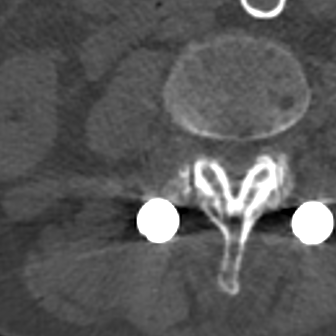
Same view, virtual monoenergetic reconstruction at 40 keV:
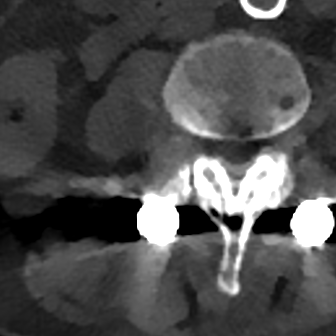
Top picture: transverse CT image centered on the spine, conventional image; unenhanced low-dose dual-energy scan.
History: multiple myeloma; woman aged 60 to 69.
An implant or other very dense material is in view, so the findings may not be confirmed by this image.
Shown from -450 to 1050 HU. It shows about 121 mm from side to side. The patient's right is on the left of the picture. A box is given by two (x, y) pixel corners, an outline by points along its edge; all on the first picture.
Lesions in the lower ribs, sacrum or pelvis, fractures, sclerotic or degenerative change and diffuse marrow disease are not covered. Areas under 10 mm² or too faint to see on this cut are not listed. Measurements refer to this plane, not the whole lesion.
Lumbar spine.
The vertebra's cross-section is at (163, 34)-(310, 293).
Findings:
- Focal lytic lesion, 5 mm, at (280, 97)-(292, 109).